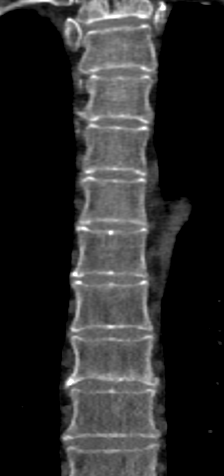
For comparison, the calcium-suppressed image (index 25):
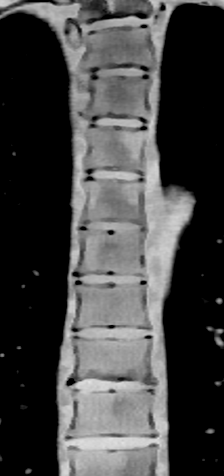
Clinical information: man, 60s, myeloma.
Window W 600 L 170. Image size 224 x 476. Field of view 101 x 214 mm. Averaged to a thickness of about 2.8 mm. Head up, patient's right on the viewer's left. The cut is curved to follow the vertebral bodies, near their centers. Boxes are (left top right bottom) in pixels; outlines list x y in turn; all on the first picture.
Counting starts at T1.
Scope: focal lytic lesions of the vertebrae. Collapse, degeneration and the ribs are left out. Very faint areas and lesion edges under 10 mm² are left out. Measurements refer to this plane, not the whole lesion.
First image: coronal reconstruction of a spine CT, monoenergetic 80 keV image; low-dose technique without contrast.
The image shows T1 to T10.
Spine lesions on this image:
[{"label": "lytic lesion", "size": "7 by 4 mm", "location": "(76 455 85 468)"}]